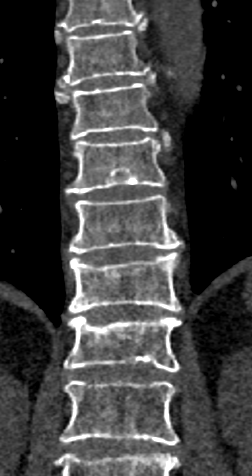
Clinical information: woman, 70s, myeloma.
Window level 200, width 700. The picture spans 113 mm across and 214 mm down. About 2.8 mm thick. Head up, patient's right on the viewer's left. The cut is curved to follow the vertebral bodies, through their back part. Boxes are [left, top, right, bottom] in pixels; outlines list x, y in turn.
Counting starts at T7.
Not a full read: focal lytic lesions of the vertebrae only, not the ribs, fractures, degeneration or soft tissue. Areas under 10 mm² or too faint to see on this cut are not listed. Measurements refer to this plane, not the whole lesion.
Spine CT, coronal reformat, conventional reconstruction; non-contrast, dual-layer spectral CT.
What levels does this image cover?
Vertebrae in view: T7 to L3.
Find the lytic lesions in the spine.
- 8 x 5 mm osteolytic lesion, at [84, 96, 95, 110].
- 16 x 5 mm osteolytic lesion, at [116, 386, 129, 420].
- 5 x 3 mm osteolytic lesion, at [136, 420, 143, 429].
- Partly shown osteolytic lesion, at [70, 466, 83, 475].